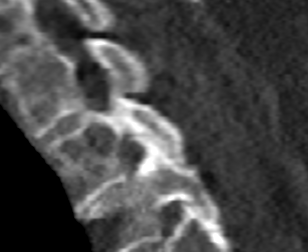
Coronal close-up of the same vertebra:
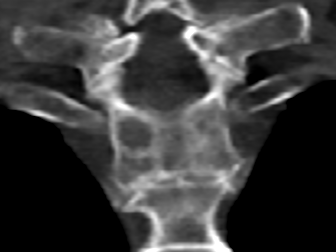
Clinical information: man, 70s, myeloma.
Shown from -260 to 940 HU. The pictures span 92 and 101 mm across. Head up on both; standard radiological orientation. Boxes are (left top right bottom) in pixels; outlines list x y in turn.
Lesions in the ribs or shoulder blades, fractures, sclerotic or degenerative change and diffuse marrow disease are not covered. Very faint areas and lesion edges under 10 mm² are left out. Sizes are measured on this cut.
Spine CT, one level in sagittal and coronal reformats, standard (polyenergetic) image; low-dose technique without contrast.
Region: cervical and thoracic spine.
Centered on T2. Also in view: C7, T1, T3 and T4.
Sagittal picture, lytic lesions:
[{"label": "focal osteolytic lesion", "size": "partly shown", "location": "(0 15 11 31)"},
{"label": "focal osteolytic lesion", "size": "6 by 5 mm", "location": "(31 104 46 121)"},
{"label": "focal osteolytic lesion", "size": "6 by 4 mm", "location": "(61 141 80 157)"},
{"label": "focal osteolytic lesion", "size": "7 by 6 mm", "location": "(68 177 86 199)"},
{"label": "focal osteolytic lesion", "size": "10 by 8 mm", "location": "(84 125 112 155)"}]
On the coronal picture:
[{"label": "focal osteolytic lesion", "size": "11 by 8 mm", "location": "(118 118 150 147)"},
{"label": "focal osteolytic lesion", "size": "5 by 4 mm", "location": "(164 152 176 169)"},
{"label": "focal osteolytic lesion", "size": "8 by 5 mm", "location": "(177 224 202 241)"}]
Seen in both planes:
The lesion at (84 125 112 155) (sagittal) is the one at (118 118 150 147) (coronal): 8 mm front to back, 10 mm side to side, 9 mm tall.